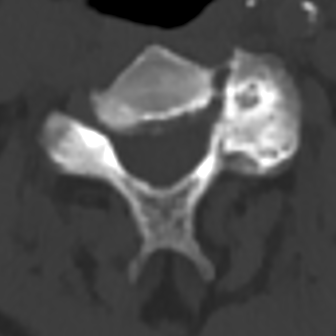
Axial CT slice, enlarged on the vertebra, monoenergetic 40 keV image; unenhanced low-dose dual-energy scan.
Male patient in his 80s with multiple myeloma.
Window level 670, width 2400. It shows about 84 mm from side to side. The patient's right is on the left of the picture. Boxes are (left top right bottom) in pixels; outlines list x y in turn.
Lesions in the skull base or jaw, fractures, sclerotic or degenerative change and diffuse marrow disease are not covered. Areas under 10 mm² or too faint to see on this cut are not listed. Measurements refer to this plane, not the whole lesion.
Cervical spine.
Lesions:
No lytic lesion is recorded on this cut.